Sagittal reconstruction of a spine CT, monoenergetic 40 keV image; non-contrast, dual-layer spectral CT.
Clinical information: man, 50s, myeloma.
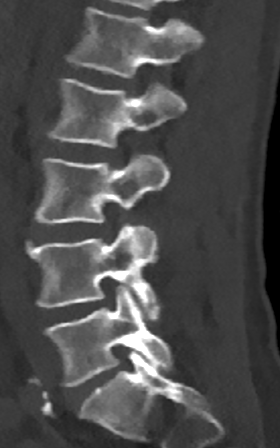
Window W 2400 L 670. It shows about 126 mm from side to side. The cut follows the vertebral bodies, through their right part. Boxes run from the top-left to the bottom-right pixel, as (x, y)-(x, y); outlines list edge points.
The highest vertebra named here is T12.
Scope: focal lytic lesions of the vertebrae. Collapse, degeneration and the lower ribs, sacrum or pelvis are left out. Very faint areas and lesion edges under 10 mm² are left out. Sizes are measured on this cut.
The image shows T12 to L5.
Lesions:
| Label | Size on this cut | Position |
|---|---|---|
| lytic lesion | 8 by 6 mm | (86, 107)-(102, 119) |